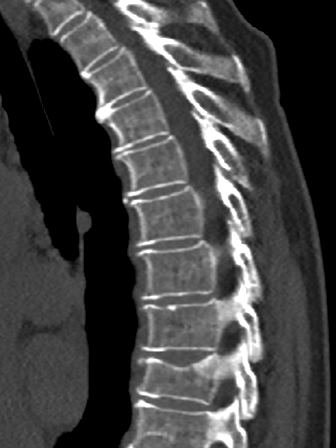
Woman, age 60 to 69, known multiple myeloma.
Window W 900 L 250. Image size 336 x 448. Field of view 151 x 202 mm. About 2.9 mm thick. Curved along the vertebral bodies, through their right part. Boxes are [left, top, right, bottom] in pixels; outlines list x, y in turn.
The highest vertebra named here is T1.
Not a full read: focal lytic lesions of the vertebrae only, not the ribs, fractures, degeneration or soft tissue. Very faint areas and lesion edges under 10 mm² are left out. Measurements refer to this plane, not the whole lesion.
Spine CT, sagittal reformat, conventional reconstruction; low-dose technique without contrast.
Levels shown: T1 to T10.
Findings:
5 x 3 mm focal lytic lesion, at [71, 36, 80, 45]. Focal lytic lesion, 8 x 5 mm, at [179, 55, 196, 65]. Focal lytic lesion, 8 x 3 mm, at [172, 266, 178, 282]. 6 x 4 mm focal lytic lesion, at [171, 317, 182, 326].
Total: four focal lytic lesions.